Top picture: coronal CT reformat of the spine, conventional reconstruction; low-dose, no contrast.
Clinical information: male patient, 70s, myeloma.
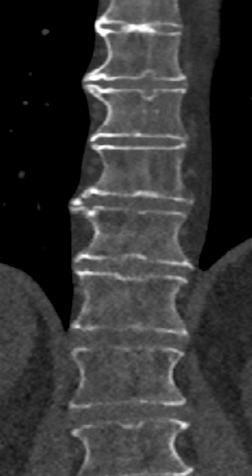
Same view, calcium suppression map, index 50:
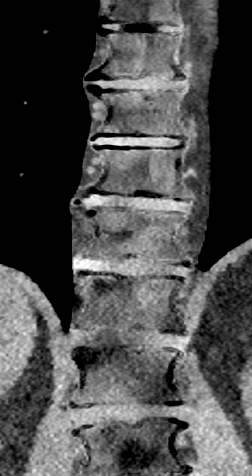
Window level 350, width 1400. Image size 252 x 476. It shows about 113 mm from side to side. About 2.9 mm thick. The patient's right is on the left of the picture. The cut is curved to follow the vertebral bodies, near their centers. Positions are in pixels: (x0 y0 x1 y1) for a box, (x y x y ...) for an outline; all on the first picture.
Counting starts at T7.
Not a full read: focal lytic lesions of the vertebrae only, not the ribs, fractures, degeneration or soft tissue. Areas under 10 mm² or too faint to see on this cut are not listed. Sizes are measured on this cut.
Vertebrae in view: T7 to L2.
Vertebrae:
T7: (97 0 179 26)
T8: (84 27 185 80)
T9: (86 85 187 139)
T10: (76 145 192 202)
T11: (73 206 192 267)
T12: (72 271 187 335)
L1: (69 346 185 407)
L2: (72 420 192 475)
Findings:
10 by 7 mm focal lytic lesion, in 2 parts (size of the first), (126 33 146 51) and (130 56 145 71). 6 by 3 mm focal lytic lesion, at (127 96 139 102). 5 by 3 mm focal lytic lesion, at (117 156 124 166). 18 by 6 mm focal lytic lesion, in 2 parts (size of the first), outline (166 152 172 153 172 165 174 167 174 179 170 190 165 190 164 188 167 177 162 164) and (149 156 159 181). 7 by 6 mm focal lytic lesion, in 2 parts (size of the first), (112 212 125 225) and (100 212 110 220). 6 by 3 mm focal lytic lesion, at (143 454 154 461).
Summary: six focal lytic lesions. The largest measures 18 by 6 mm.